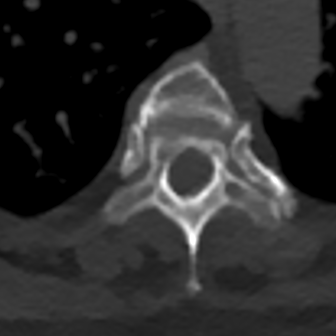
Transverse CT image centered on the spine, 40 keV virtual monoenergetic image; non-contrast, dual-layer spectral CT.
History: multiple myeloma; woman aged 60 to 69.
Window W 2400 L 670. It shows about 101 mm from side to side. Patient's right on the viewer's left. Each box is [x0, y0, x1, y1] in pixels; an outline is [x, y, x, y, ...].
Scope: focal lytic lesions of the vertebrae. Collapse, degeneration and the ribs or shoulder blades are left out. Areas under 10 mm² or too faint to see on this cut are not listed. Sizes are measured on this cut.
Region: thoracic spine.
Findings:
15 x 7 mm lytic lesion, in 2 parts (size of the first), [160, 72, 208, 97] and [207, 93, 221, 107].